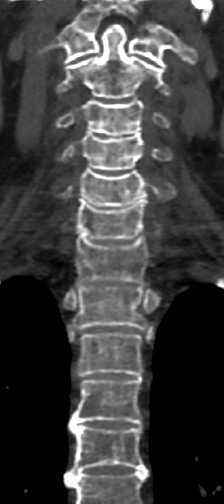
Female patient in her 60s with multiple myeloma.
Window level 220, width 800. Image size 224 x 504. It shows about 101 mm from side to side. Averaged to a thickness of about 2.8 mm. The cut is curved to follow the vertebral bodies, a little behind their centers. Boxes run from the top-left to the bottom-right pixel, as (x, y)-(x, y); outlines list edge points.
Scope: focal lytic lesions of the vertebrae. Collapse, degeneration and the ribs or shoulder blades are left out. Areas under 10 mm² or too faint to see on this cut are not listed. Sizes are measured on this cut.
Coronal CT reformat of the spine, standard (polyenergetic) image; low-dose, no contrast.
Levels shown: C1 to T5.
Spine lesions on this image:
Focal osteolytic lesion, 0.8 x 0.4 cm, at (89, 105)-(98, 119). 1.1 x 0.4 cm focal osteolytic lesion, at (83, 210)-(94, 232). Focal osteolytic lesion, 0.5 x 0.4 cm, at (131, 264)-(140, 272). 1.2 x 0.7 cm focal osteolytic lesion, at (80, 396)-(100, 415). Focal osteolytic lesion, 1.2 x 0.8 cm, in 2 parts (size of the first), (95, 435)-(115, 456) and (125, 435)-(134, 460). Focal osteolytic lesion, partly shown, at (85, 500)-(104, 503).
Total: six focal osteolytic lesions.